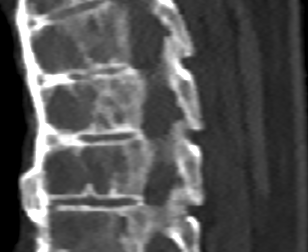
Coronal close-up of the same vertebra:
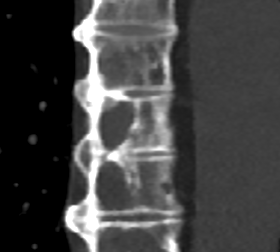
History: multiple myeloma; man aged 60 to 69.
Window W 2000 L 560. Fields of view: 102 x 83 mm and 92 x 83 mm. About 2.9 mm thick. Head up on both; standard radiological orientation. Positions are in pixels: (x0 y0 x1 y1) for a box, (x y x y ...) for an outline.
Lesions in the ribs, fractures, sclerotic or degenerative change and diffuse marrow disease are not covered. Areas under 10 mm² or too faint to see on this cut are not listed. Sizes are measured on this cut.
Spine CT, one level in sagittal and coronal reformats, 40 keV virtual monoenergetic image; unenhanced low-dose dual-energy scan.
The pictures show the thoracic spine.
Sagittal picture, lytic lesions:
- Partly shown lytic lesion, at (29 0 59 13).
- 17 by 13 mm lytic lesion, outline (48 25 53 26 74 43 80 59 76 68 66 59 66 50 63 47 59 48 58 53 51 54 56 64 53 71 43 66 34 51 34 41 42 36).
- 18 by 14 mm lytic lesion, outline (88 86 91 86 95 93 94 99 89 103 92 109 92 119 82 128 61 128 52 122 47 107 55 89 59 87 73 94 76 87 84 91).
- 23 by 15 mm lytic lesion, in 2 parts (size of the first), outline (85 149 92 151 92 160 106 173 106 193 97 192 96 187 88 181 72 192 51 193 48 189 46 159 58 151 70 151 75 163 85 169 87 163 81 158 81 152) and (111 155 124 172).
- 18 by 11 mm lytic lesion, outline (88 213 97 213 98 222 103 225 95 232 82 230 80 238 73 244 67 248 58 248 57 239 51 233 54 218 60 214 85 216).
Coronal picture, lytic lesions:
- Partly shown lytic lesion, at (157 0 165 12).
- 6 by 4 mm lytic lesion, at (149 66 162 84).
- 17 by 10 mm lytic lesion, outline (123 101 132 105 133 120 127 128 126 137 115 147 109 148 105 146 101 137 101 118 105 111 111 110).
- 9 by 3 mm lytic lesion, at (143 103 153 129).
- 16 by 11 mm lytic lesion, in 2 parts (size of the first), outline (108 162 121 170 130 194 130 201 126 207 120 206 117 209 107 210 98 199 95 191 98 169) and outline (142 165 149 165 153 169 156 175 155 186 160 184 168 186 167 191 157 190 156 200 152 204 146 204 140 198 140 188 143 184 140 178 140 166).
- Partly shown lytic lesion, outline (134 229 143 229 150 235 153 235 156 229 156 240 164 251 98 251 98 240 102 233 111 238 117 230 127 232).
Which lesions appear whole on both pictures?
Sagittal (47 86 95 128) matches coronal (101 101 133 148); AP 16 mm, transverse 11 mm, craniocaudal 16 mm.